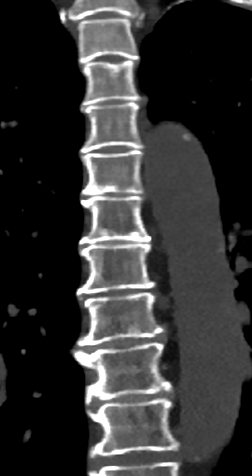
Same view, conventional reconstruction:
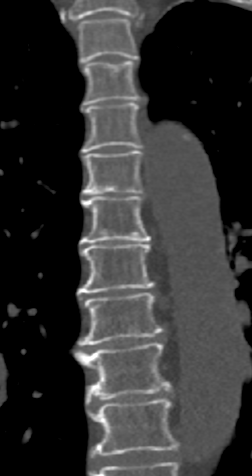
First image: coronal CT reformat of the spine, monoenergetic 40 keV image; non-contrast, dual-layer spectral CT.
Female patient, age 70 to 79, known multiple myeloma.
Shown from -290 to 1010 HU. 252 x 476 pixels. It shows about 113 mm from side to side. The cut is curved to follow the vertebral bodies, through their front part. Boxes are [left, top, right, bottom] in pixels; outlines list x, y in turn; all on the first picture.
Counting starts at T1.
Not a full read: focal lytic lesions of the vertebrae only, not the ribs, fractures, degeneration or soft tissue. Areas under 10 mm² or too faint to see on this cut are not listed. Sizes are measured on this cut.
Vertebrae in view: T1 to T11.
Recorded lesions:
20 by 16 mm focal lytic lesion, at [95, 201, 136, 236]. Focal lytic lesion, 17 by 13 mm, at [102, 249, 131, 280]. 17 by 7 mm focal lytic lesion, at [104, 352, 140, 367]. Focal lytic lesion, 20 by 8 mm, outline [141, 371, 147, 376, 152, 375, 154, 378, 146, 386, 139, 388, 136, 385, 127, 382, 119, 390, 112, 389, 117, 387, 119, 382, 117, 378, 119, 375, 125, 374, 127, 376, 133, 376]. Focal lytic lesion, 6 by 3 mm, at [145, 406, 152, 417].
Summary: five focal lytic lesions.